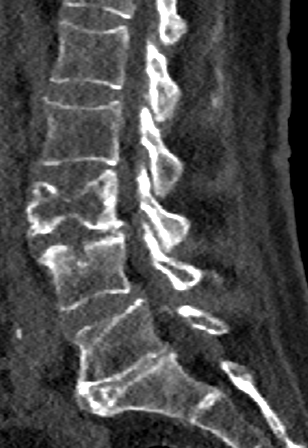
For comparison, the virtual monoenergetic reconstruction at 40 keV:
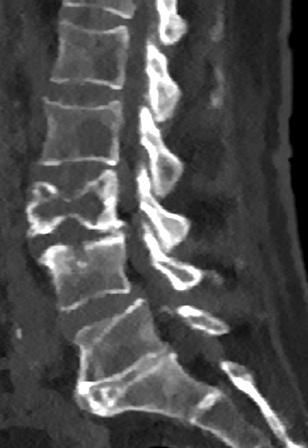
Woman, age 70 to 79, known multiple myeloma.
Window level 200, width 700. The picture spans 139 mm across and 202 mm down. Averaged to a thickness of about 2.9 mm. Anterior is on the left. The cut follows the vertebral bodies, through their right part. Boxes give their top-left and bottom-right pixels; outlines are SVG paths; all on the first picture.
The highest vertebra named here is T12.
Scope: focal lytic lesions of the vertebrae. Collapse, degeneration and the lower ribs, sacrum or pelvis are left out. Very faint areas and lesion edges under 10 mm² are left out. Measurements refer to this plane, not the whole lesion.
First image: sagittal CT reformat of the spine, conventional image; low-dose technique without contrast.
Levels shown: T12 to L5.
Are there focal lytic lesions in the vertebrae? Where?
- Focal osteolytic lesion, 1.3 x 1.1 cm, at x1=93 y1=52 x2=118 y2=80; attenuation near 40 HU.
- Focal osteolytic lesion, 2.0 x 1.5 cm, at x1=78 y1=118 x2=111 y2=156; attenuation near 30 HU.
- Focal osteolytic lesion, 0.6 x 0.4 cm, at x1=163 y1=166 x2=172 y2=178.
- Focal osteolytic lesion, 3.1 x 1.1 cm, outline M89 193H94L103 205L101 211L94 216L90 213L76 212L74 209H71L55 214L50 219H44L34 211L39 204L51 200L61 199L69 203L72 200L79 201L84 194Z; attenuation near 40 HU.